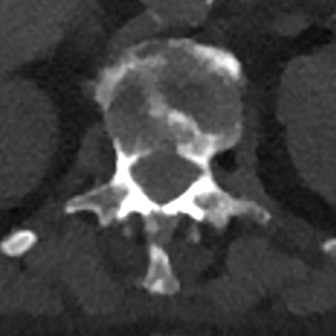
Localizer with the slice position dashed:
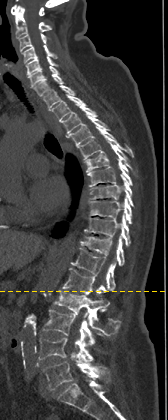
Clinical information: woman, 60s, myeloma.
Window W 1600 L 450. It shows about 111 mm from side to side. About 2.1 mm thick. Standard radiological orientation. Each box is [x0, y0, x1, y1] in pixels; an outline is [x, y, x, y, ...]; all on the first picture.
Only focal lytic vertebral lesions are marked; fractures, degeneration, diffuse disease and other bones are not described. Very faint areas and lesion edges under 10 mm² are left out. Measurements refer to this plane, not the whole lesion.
First image: axial CT of the spine, zoomed in, monoenergetic 40 keV image; low-dose technique without contrast.
The slice cuts parts of T12, L1 and L2.
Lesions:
- 10 x 7 mm focal lytic lesion, at [113, 85, 143, 110].